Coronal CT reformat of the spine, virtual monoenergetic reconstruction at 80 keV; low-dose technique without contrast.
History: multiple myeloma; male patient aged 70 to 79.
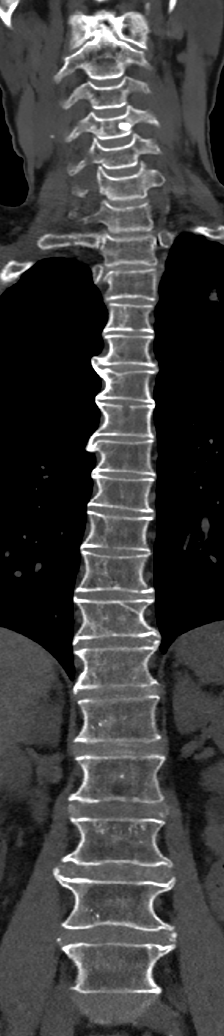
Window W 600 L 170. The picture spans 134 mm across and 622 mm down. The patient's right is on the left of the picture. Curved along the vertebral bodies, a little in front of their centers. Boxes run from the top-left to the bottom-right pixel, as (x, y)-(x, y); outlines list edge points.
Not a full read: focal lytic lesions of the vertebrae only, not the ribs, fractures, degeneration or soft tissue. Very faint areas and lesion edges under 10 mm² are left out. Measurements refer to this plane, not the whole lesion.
Levels shown: C1 to L5.
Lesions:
| Label | Size on this cut | Position |
|---|---|---|
| focal osteolytic lesion | 5 x 3 mm | (86, 54)-(92, 61) |
| focal osteolytic lesion | 12 x 4 mm | seen as 2 separate areas, of which the first was measured, (95, 58)-(115, 64) and (97, 48)-(115, 55) |
| focal osteolytic lesion | 9 x 7 mm | (132, 315)-(143, 328) |
| focal osteolytic lesion | 11 x 8 mm | (106, 483)-(120, 501) |
| focal osteolytic lesion | 4 x 3 mm | (132, 535)-(137, 541) |